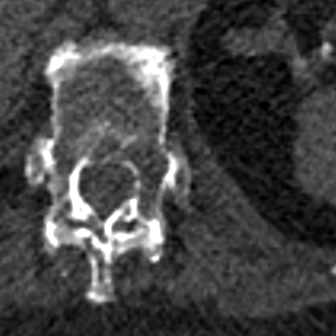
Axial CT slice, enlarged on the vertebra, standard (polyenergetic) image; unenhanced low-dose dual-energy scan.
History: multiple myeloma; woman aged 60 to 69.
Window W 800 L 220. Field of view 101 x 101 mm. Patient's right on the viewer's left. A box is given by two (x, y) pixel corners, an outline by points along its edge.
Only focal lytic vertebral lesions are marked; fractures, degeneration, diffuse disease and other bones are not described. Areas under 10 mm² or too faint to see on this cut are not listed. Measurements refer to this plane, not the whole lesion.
The slice lies in the thoracic spine.
Spine lesions on this image:
- Osteolytic lesion, 19 by 10 mm, at (131, 145)-(164, 207).